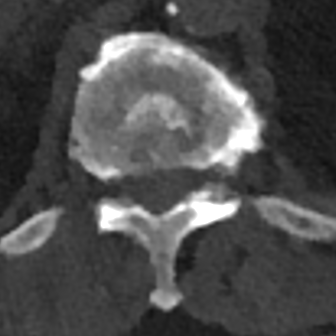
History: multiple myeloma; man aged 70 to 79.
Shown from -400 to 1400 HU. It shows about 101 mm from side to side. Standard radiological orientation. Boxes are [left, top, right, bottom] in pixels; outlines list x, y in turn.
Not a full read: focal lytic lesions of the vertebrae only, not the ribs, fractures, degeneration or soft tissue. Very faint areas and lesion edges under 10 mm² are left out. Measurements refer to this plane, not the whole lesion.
Transverse CT image centered on the spine, virtual monoenergetic reconstruction at 40 keV; unenhanced low-dose dual-energy scan.
The slice lies in the thoracic spine.
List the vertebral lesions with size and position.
No lytic lesion is recorded on this cut.